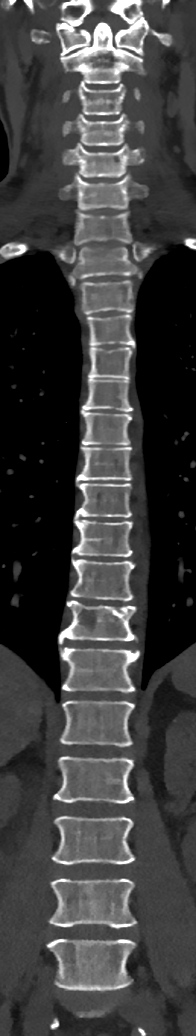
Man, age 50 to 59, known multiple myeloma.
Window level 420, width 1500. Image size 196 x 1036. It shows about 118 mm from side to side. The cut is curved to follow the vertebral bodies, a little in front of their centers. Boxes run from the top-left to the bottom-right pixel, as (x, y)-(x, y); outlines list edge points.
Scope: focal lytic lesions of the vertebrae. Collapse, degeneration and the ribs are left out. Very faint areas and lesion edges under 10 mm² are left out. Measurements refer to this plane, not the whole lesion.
Coronal CT reformat of the spine, virtual monoenergetic reconstruction at 40 keV; unenhanced low-dose dual-energy scan.
The image shows C1 to L5.
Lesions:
| Finding | Size | Location |
|---|---|---|
| focal lytic lesion | 4 mm | (67, 63)-(72, 68) |
| focal lytic lesion | 16 mm | (90, 52)-(116, 67) |
| focal lytic lesion | 5 mm | (114, 156)-(120, 161) |
| focal lytic lesion | 5 mm | (121, 287)-(127, 294) |
| focal lytic lesion | 10 mm | (114, 459)-(123, 473) |
| focal lytic lesion | 10 mm | (96, 491)-(103, 507) |
| focal lytic lesion | 11 mm | (112, 528)-(123, 546) |
| focal lytic lesion | 12 mm | (79, 609)-(95, 627) |